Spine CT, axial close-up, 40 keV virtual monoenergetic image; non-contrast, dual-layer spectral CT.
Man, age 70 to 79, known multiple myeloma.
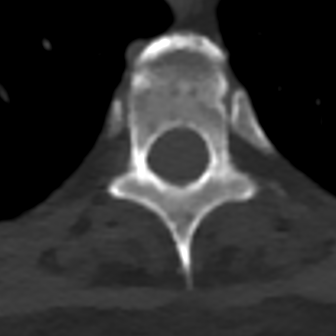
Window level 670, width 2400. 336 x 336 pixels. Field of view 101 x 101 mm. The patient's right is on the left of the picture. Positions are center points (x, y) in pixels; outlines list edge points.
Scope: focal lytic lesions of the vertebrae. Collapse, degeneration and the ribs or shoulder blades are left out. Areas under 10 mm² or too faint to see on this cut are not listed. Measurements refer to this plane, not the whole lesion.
Thoracic spine.
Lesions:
No lytic lesion is recorded on this cut.